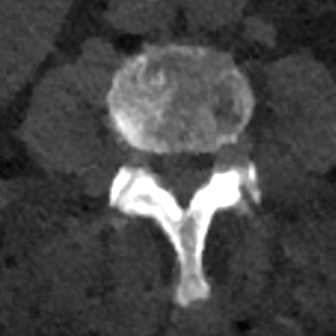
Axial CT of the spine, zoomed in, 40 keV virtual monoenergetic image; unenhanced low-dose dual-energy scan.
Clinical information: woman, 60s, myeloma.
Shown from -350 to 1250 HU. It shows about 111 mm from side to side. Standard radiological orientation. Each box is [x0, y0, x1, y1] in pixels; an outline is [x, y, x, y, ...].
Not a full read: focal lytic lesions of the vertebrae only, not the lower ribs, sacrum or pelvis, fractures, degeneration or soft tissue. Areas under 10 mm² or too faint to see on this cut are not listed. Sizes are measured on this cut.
Lumbar spine.
Vertebra: [107, 46, 251, 305].
Spine lesions on this image:
1.5 x 0.8 cm focal osteolytic lesion, seen as 2 separate areas, of which the first was measured, [214, 83, 239, 124] and [148, 53, 191, 72].
In all, one focal osteolytic lesion on this image.